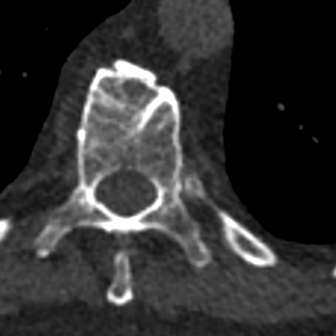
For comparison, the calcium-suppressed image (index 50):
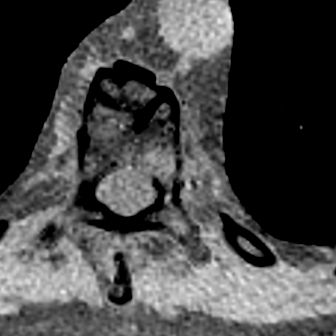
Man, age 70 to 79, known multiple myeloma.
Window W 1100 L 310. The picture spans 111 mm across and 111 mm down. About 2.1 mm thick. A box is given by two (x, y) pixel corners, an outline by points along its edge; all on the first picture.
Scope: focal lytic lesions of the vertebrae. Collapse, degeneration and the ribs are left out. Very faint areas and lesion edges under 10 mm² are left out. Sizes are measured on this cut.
First image: transverse CT image centered on the spine, standard (polyenergetic) image; low-dose technique without contrast.
Thoracic spine.
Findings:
Focal osteolytic lesion, 8 mm, at (123, 80)-(145, 97). 6 mm focal osteolytic lesion, at (142, 154)-(160, 162).
In all, two focal osteolytic lesions on this image.